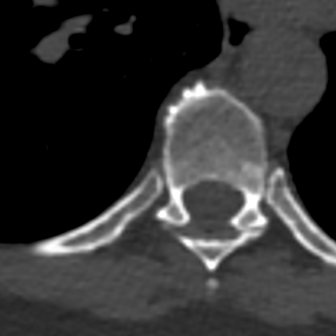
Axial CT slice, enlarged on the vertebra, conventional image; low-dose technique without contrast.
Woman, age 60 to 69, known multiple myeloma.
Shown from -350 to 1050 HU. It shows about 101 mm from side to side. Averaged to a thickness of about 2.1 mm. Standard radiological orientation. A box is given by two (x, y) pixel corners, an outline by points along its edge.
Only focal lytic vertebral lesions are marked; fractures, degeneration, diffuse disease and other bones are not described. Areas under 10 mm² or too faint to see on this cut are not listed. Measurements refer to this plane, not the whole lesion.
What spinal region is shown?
Thoracic spine.
Vertebra: (157, 83)-(267, 231).
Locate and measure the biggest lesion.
No focal lytic lesion is marked on this image.